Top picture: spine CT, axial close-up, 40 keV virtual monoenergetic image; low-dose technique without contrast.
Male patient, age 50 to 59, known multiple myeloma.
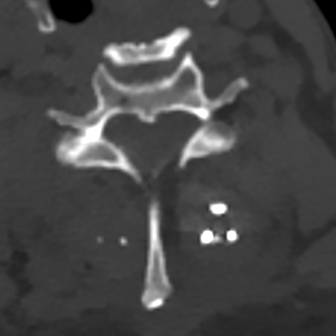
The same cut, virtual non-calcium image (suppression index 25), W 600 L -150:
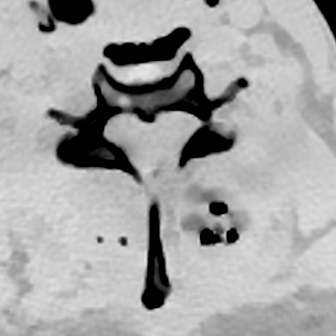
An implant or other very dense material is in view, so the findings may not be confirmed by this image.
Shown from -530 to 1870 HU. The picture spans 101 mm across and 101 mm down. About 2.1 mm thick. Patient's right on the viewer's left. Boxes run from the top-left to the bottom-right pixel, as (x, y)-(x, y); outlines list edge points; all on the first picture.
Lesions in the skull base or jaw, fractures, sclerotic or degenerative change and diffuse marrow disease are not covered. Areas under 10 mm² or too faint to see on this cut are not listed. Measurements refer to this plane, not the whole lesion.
Cervical spine.
The slice cuts parts of C5, C6 and C7.
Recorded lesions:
No lytic lesion was outlined on this cut.